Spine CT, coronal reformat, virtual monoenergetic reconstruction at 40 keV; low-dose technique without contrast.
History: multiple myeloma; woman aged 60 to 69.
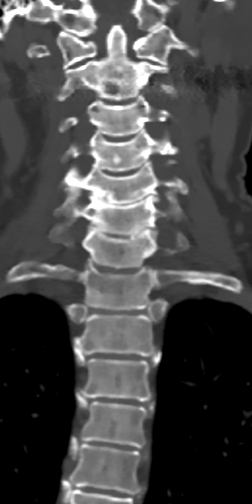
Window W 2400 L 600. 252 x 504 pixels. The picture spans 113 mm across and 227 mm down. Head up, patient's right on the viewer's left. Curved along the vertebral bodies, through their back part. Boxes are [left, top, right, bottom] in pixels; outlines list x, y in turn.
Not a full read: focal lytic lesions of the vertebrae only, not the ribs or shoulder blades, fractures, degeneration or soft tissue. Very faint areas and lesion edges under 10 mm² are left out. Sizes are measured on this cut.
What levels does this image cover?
Vertebrae in view: C1 to T6.
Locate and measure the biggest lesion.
Lytic lesion, 6 mm, at [108, 84, 118, 93].